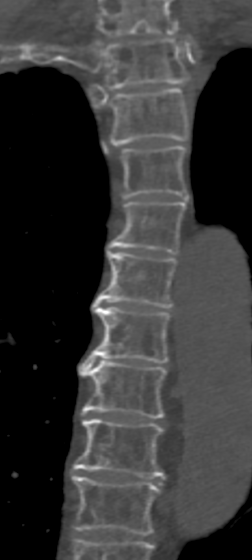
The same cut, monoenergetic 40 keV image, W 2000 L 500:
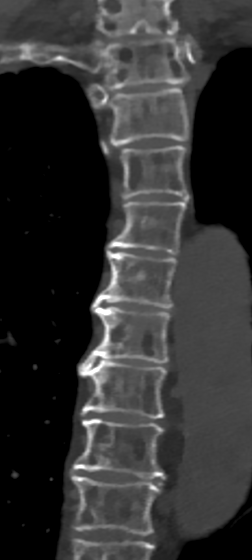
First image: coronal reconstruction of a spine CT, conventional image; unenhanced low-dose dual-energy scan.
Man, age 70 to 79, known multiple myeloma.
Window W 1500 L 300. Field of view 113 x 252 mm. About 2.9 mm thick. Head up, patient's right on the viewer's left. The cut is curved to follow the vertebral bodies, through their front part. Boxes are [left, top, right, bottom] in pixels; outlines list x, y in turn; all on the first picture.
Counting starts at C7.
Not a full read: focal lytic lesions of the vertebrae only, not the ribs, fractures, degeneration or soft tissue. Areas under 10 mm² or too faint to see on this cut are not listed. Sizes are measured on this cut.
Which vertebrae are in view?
Levels shown: C7 to T10.
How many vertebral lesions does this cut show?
15 osteolytic lesions.
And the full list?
- Osteolytic lesion, partly visible, at [104, 0, 121, 12].
- Osteolytic lesion, 0.7 x 0.5 cm, at [104, 17, 116, 30].
- Osteolytic lesion, 0.6 x 0.5 cm, at [157, 20, 169, 30].
- Osteolytic lesion, 0.6 x 0.4 cm, at [117, 69, 127, 80].
- Osteolytic lesion, 1.2 x 0.6 cm, seen as 2 separate areas, of which the first was measured, [138, 45, 159, 65] and [120, 48, 132, 62].
- Osteolytic lesion, 1.5 x 0.5 cm, at [167, 45, 181, 76].
- Osteolytic lesion, 0.8 x 0.4 cm, seen as 2 separate areas, of which the first was measured, [142, 103, 151, 119] and [131, 118, 141, 130].
- Osteolytic lesion, 1.4 x 0.6 cm, at [128, 157, 142, 188].
- Osteolytic lesion, 0.8 x 0.5 cm, seen as 2 separate areas, of which the first was measured, [169, 175, 181, 189] and [152, 154, 166, 164].
- Osteolytic lesion, 2.4 x 1.7 cm, outline [172, 206, 177, 208, 177, 215, 175, 217, 175, 226, 169, 230, 171, 235, 169, 243, 162, 243, 157, 237, 152, 240, 135, 240, 131, 233, 138, 223, 141, 229, 157, 230, 165, 227, 165, 221, 163, 219, 157, 219, 148, 213, 151, 208, 166, 208].
- Osteolytic lesion, 1.1 x 0.9 cm, seen as 2 separate areas, of which the first was measured, [141, 331, 162, 354] and [111, 326, 125, 342].
- Osteolytic lesion, 1.7 x 0.6 cm, at [141, 375, 154, 413].
- Osteolytic lesion, 1.8 x 1.5 cm, seen as 2 separate areas, of which the first was measured, outline [116, 430, 120, 430, 122, 434, 128, 433, 135, 437, 142, 437, 145, 444, 145, 453, 142, 459, 135, 458, 132, 446, 122, 438, 119, 439, 116, 452, 118, 455, 126, 457, 129, 465, 124, 464, 117, 456, 108, 456, 110, 452, 109, 449, 115, 441] and outline [100, 425, 107, 426, 108, 432, 103, 436, 103, 441, 95, 448, 98, 452, 95, 456, 97, 462, 90, 463, 89, 453, 94, 447, 93, 439, 98, 426].
- Osteolytic lesion, 1.6 x 1.4 cm, seen as 2 separate areas, of which the first was measured, [101, 490, 131, 523] and outline [93, 487, 97, 488, 97, 496, 92, 500, 89, 509, 92, 516, 92, 522, 81, 523, 83, 512, 87, 507, 85, 492].
- Osteolytic lesion, partly visible, at [120, 547, 132, 559].